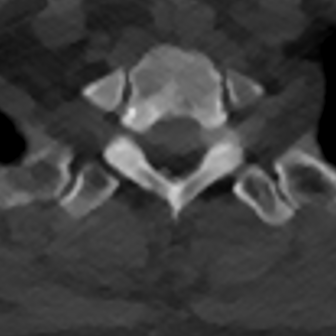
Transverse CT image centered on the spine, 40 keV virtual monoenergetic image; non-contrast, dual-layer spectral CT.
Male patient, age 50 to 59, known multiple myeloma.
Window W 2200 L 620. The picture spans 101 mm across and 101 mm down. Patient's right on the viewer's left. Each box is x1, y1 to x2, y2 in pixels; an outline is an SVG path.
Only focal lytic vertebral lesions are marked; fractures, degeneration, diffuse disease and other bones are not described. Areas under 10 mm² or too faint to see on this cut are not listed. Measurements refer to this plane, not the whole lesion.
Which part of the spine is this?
Thoracic spine.
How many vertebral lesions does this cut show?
One focal lytic lesion.
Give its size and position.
10 x 8 mm focal lytic lesion, at x1=135 y1=69 x2=160 y2=97.